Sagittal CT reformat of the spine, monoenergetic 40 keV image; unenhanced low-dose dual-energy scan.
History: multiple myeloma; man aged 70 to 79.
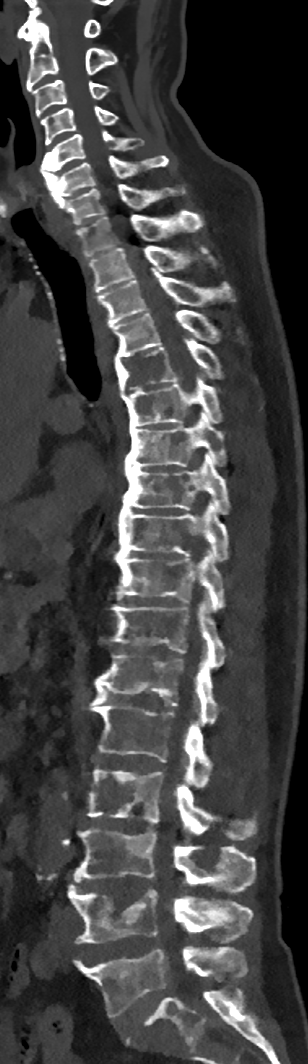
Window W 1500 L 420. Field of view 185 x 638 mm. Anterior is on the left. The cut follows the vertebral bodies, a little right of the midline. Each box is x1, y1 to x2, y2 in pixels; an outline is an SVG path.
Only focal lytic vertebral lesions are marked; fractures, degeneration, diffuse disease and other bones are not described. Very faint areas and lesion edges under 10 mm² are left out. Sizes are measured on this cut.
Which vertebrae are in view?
Levels shown: C1 to L5.
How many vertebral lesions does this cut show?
23 focal lytic lesions.
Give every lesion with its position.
Focal lytic lesion, 1.4 x 0.8 cm, at x1=35 y1=41 x2=49 y2=62.
Focal lytic lesion, 0.4 x 0.3 cm, at x1=48 y1=118 x2=53 y2=124.
Focal lytic lesion, 0.5 x 0.4 cm, at x1=60 y1=153 x2=67 y2=159.
Focal lytic lesion, 1.0 x 0.4 cm, at x1=90 y1=198 x2=99 y2=212.
Focal lytic lesion, 0.4 x 0.3 cm, at x1=89 y1=227 x2=94 y2=232.
Focal lytic lesion, 0.6 x 0.3 cm, at x1=146 y1=328 x2=152 y2=336.
Focal lytic lesion, 2.8 x 1.8 cm, outline M157 354L163 355V364L165 367L158 382L160 383H157L153 379L148 380L145 384L127 385L130 373L126 369L124 361L135 356L147 358Z.
Focal lytic lesion, 1.5 x 1.1 cm, at x1=135 y1=394 x2=154 y2=417.
Focal lytic lesion, 0.7 x 0.5 cm, at x1=164 y1=407 x2=173 y2=416.
Focal lytic lesion, 1.0 x 0.8 cm, at x1=171 y1=432 x2=186 y2=445.
Focal lytic lesion, 0.6 x 0.4 cm, at x1=153 y1=485 x2=160 y2=493.
Focal lytic lesion, 1.8 x 0.9 cm, seen as 2 separate areas, of which the first was measured, x1=165 y1=475 x2=184 y2=502 and x1=182 y1=474 x2=189 y2=481.
Focal lytic lesion, 1.6 x 0.9 cm, at x1=133 y1=518 x2=147 y2=542.
Focal lytic lesion, 1.3 x 0.7 cm, at x1=180 y1=530 x2=191 y2=550.
Focal lytic lesion, 0.5 x 0.3 cm, at x1=136 y1=584 x2=142 y2=591.
Focal lytic lesion, 1.0 x 0.8 cm, at x1=165 y1=565 x2=181 y2=578.
Focal lytic lesion, 0.7 x 0.5 cm, at x1=111 y1=739 x2=121 y2=746.
Focal lytic lesion, 2.7 x 2.2 cm, seen as 2 separate areas, of which the first was measured, outline M109 774L113 776L119 785L135 787V791L132 794L134 797L132 801L126 802L114 813L96 809L97 795L94 788L99 784V781L106 778Z and x1=132 y1=802 x2=144 y2=816.
Focal lytic lesion, 2.2 x 1.5 cm, at x1=88 y1=849 x2=120 y2=873.
Focal lytic lesion, 1.4 x 0.8 cm, at x1=89 y1=899 x2=103 y2=920.
Focal lytic lesion, 1.0 x 0.6 cm, at x1=111 y1=906 x2=124 y2=918.
Focal lytic lesion, 1.5 x 0.8 cm, at x1=140 y1=907 x2=153 y2=931.
Focal lytic lesion, 1.2 x 0.9 cm, seen as 2 separate areas, of which the first was measured, x1=102 y1=977 x2=120 y2=995 and x1=126 y1=986 x2=134 y2=994.